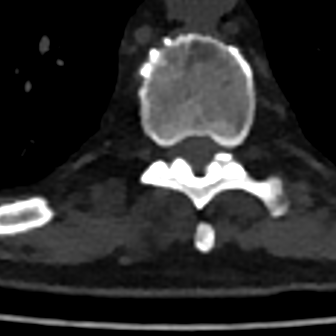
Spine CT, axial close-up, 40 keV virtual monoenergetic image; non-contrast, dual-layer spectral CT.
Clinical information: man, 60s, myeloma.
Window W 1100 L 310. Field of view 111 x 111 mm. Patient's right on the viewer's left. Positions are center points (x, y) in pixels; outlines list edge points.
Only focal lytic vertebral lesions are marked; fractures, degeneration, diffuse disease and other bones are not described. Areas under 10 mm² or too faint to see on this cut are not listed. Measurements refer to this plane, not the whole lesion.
Region: thoracic spine.
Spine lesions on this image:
Focal osteolytic lesion, 11 x 8 mm, outline (192, 43) (207, 43) (212, 46) (216, 52) (215, 57) (196, 62) (187, 68) (185, 62) (191, 52).